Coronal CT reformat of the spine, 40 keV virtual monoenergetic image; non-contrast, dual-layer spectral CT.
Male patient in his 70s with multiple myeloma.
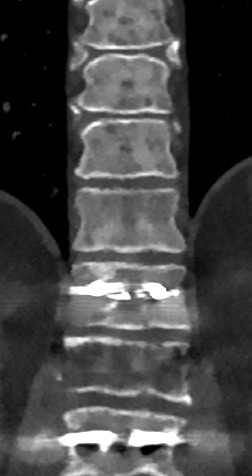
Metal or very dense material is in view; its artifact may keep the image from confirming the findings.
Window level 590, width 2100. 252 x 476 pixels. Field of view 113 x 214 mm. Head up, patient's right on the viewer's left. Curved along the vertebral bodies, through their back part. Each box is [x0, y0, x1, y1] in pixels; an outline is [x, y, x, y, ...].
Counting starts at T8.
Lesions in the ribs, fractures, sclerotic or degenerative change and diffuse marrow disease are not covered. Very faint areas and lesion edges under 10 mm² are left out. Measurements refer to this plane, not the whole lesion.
Vertebrae in view: T8 to L2.
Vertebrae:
T8: [81, 0, 171, 48]; T9: [77, 54, 172, 113]; T10: [75, 120, 178, 178]; T11: [73, 187, 184, 252]; T12: [70, 262, 195, 329]; L1: [62, 336, 191, 403]; L2: [59, 406, 184, 475]
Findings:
Lytic lesion, 5 by 3 mm, at [105, 125, 115, 132].